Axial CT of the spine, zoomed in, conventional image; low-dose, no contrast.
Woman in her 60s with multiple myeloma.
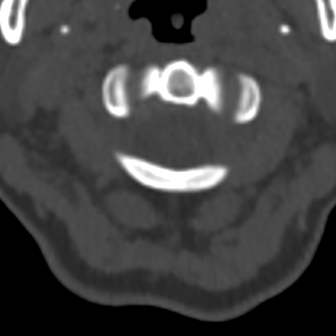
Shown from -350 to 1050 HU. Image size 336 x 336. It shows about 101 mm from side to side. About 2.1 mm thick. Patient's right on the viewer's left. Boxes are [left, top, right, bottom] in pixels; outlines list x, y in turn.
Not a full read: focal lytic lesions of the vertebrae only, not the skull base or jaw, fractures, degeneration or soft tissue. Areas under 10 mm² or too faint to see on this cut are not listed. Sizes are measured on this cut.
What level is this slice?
Levels in the slice: C1 and C2.
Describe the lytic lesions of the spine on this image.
No lytic lesion was outlined on this cut.